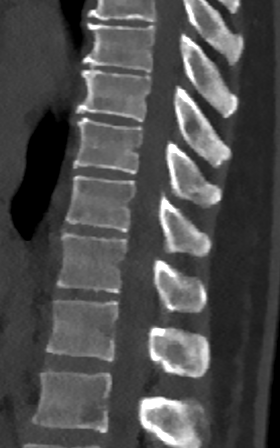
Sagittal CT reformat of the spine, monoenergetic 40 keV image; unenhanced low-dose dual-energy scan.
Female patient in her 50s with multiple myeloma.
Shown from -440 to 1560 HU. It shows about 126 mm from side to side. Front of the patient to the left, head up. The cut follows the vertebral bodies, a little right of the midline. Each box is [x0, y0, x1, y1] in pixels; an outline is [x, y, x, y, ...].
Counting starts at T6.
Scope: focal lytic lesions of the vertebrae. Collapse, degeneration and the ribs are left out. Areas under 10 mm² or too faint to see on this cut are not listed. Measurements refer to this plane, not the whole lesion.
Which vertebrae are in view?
Vertebrae in view: T6 to L2.
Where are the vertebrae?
T6: [218, 0, 238, 12]; T7: [90, 0, 242, 63]; T8: [84, 25, 236, 117]; T9: [77, 70, 230, 166]; T10: [73, 118, 221, 206]; T11: [65, 175, 211, 255]; T12: [57, 234, 207, 311]; L1: [47, 301, 209, 377]; L2: [32, 372, 200, 447]
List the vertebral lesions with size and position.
- Focal lytic lesion, 11 x 9 mm, at [82, 402, 101, 422].